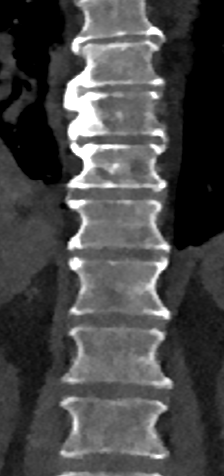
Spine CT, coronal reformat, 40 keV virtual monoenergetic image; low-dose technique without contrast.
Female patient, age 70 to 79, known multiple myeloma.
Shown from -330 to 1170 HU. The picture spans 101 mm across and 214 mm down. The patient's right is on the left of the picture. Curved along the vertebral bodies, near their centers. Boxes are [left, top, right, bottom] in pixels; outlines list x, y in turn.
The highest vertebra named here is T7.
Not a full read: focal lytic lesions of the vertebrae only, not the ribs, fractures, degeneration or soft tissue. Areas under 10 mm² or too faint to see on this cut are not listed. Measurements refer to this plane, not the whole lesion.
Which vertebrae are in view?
Levels shown: T7 to L3.
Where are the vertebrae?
T7: [72, 0, 162, 46]
T8: [65, 42, 162, 99]
T9: [63, 92, 164, 138]
T10: [68, 144, 164, 189]
T11: [68, 200, 169, 250]
T12: [70, 258, 169, 318]
L1: [62, 327, 171, 385]
L2: [61, 398, 166, 458]
L3: [60, 473, 160, 475]
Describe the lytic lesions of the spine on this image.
- Osteolytic lesion, 1.2 x 0.4 cm, at [96, 167, 120, 182].
- Osteolytic lesion, 1.3 x 0.8 cm, at [130, 157, 147, 184].